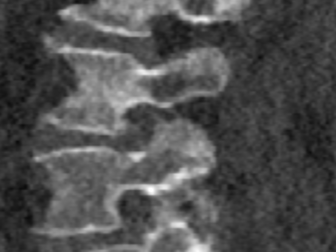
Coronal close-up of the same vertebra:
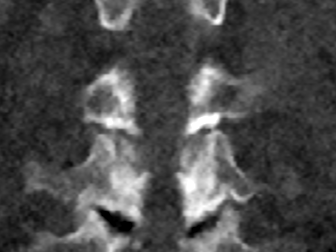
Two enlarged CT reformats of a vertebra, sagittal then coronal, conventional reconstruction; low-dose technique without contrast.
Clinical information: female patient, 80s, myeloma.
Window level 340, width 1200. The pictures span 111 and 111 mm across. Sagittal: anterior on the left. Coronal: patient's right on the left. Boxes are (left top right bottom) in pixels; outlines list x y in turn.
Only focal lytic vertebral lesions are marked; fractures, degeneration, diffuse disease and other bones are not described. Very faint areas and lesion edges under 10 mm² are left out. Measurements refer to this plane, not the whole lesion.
Lumbar spine.
The pictures are centered on L3. Neighbors in view: L2, L4 and L5.
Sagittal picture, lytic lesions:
Lytic lesion, 12 x 7 mm, at (152 74 187 96).
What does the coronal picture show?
9 x 6 mm lytic lesion, at (213 85 236 106). Lytic lesion, partly shown, at (48 243 67 251).
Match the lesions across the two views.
Sagittal (152 74 187 96) matches coronal (213 85 236 106); AP 12 mm, transverse 8 mm, craniocaudal 7 mm.